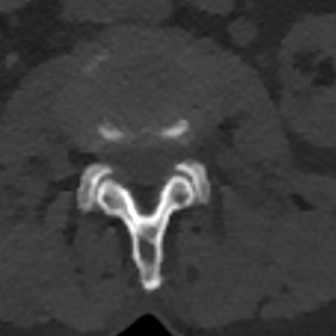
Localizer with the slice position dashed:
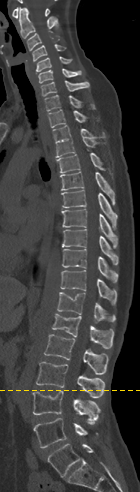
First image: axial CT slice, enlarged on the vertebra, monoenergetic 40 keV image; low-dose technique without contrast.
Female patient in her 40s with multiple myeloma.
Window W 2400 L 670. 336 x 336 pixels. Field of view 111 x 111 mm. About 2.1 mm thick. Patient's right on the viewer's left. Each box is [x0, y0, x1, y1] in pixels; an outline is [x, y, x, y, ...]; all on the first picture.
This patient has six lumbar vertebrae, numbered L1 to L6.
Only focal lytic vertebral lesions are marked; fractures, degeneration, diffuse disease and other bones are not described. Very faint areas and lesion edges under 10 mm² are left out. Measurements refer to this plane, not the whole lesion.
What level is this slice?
The slice cuts parts of L3 and L4.
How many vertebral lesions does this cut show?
One lytic lesion.
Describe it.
- 6 x 4 mm lytic lesion, at [140, 242, 153, 260].